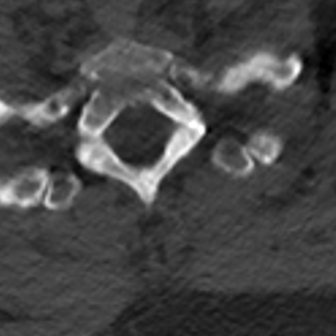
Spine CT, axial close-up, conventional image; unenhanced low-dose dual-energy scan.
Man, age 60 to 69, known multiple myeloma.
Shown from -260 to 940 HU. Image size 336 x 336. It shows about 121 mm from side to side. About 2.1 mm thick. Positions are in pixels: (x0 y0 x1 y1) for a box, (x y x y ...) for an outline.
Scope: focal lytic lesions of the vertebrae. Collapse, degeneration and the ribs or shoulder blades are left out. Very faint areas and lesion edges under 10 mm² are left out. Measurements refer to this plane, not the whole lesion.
Cervical and thoracic spine.
The slice cuts parts of C7, T1 and T2.
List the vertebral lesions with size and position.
No lytic lesion was outlined on this cut.